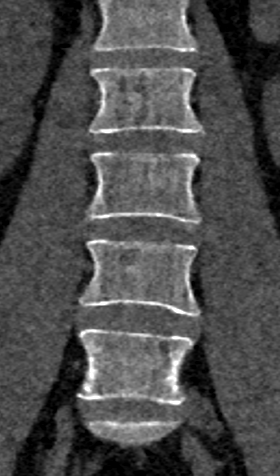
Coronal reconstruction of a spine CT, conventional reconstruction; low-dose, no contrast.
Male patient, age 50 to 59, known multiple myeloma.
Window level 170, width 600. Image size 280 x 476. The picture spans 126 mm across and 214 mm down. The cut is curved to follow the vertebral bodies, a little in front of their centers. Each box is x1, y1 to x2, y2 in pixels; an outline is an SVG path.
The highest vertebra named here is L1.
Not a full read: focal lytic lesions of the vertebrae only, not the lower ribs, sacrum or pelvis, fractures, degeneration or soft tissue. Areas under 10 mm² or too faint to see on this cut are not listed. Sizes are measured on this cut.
The image shows L1 to L5.
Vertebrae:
L1: x1=94 y1=0 x2=197 y2=51
L2: x1=90 y1=67 x2=201 y2=132
L3: x1=87 y1=151 x2=200 y2=222
L4: x1=79 y1=239 x2=199 y2=315
L5: x1=79 y1=330 x2=193 y2=404
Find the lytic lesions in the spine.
Focal lytic lesion, 7 x 4 mm, at x1=118 y1=77 x2=127 y2=92. Focal lytic lesion, 19 x 5 mm, at x1=105 y1=164 x2=117 y2=206. 6 x 5 mm focal lytic lesion, at x1=159 y1=342 x2=169 y2=352.
Total: three focal lytic lesions. Largest: 19 x 5 mm.